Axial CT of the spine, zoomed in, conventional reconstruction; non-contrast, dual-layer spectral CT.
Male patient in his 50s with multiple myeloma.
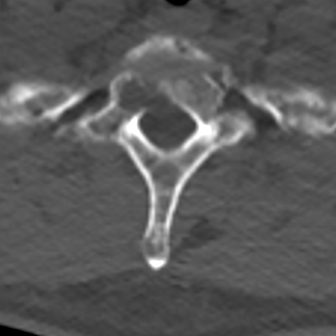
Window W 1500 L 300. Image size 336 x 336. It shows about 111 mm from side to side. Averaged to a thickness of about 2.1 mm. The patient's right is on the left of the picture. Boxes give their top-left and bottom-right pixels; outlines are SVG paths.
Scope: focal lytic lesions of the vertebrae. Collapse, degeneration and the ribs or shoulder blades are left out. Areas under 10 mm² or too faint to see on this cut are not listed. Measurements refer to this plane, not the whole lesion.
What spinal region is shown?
Region: cervical and thoracic spine.
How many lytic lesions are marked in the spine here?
One focal lytic lesion.
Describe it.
- Focal lytic lesion, 15 mm, outline M130 80L141 86L153 84L155 89L165 96V99L149 106L126 109L122 104V88Z; mean about -20 HU.